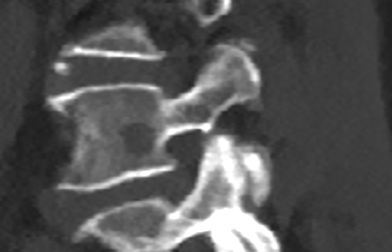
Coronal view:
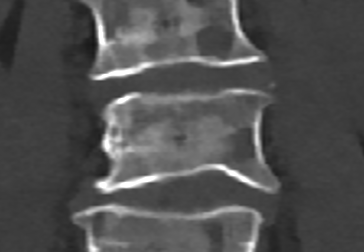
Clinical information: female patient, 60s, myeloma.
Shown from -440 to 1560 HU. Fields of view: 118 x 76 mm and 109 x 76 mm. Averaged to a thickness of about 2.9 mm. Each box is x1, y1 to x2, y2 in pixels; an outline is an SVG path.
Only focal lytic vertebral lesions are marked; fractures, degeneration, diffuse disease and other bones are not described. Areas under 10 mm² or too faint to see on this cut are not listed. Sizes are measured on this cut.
Two enlarged CT reformats of a vertebra, sagittal then coronal, monoenergetic 40 keV image; non-contrast, dual-layer spectral CT.
The pictures show the lumbar spine.
The pictures are centered on L4. Also in view: L3 and L5.
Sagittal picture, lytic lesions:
| Label | Size on this cut | Position |
|---|---|---|
| osteolytic lesion | 11 x 10 mm | x1=120 y1=123 x2=152 y2=157 |
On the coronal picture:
| Label | Size on this cut | Position |
|---|---|---|
| osteolytic lesion | partly visible | x1=105 y1=0 x2=127 y2=37 |
| osteolytic lesion | 16 x 10 mm | seen as 2 separate areas, of which the first was measured, x1=197 y1=8 x2=231 y2=58 and x1=188 y1=0 x2=208 y2=7 |
| osteolytic lesion | 11 x 7 mm | x1=232 y1=128 x2=254 y2=163 |
| osteolytic lesion | 8 x 4 mm | x1=92 y1=212 x2=104 y2=236 |
| osteolytic lesion | partly visible | x1=205 y1=222 x2=222 y2=251 |
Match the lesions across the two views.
The lesion at x1=120 y1=123 x2=152 y2=157 (sagittal) is the one at x1=232 y1=128 x2=254 y2=163 (coronal): 10 mm front to back, 7 mm side to side, 11 mm tall.